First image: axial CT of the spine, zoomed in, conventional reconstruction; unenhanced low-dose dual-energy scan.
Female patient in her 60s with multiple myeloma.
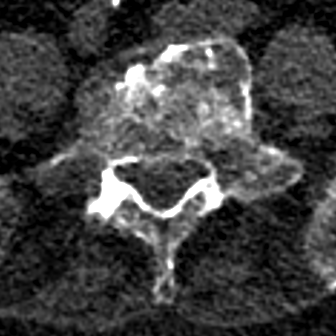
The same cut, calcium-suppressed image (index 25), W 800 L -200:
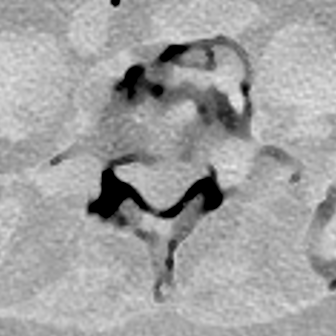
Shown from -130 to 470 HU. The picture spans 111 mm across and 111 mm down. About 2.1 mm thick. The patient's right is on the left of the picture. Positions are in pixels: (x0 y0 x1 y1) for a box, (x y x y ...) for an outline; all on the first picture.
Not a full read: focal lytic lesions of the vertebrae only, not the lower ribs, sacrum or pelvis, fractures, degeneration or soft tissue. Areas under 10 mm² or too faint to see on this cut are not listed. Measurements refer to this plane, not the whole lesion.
The slice lies in the lumbar spine.
The vertebra's cross-section is at (36 80 288 299).
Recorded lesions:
Osteolytic lesion, 13 x 8 mm, outline (210 151 229 151 233 155 233 160 223 166 229 171 239 172 240 177 223 184 216 165 208 157).
Summary: one osteolytic lesion.